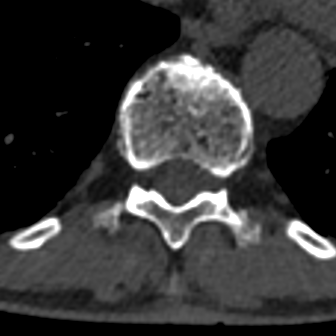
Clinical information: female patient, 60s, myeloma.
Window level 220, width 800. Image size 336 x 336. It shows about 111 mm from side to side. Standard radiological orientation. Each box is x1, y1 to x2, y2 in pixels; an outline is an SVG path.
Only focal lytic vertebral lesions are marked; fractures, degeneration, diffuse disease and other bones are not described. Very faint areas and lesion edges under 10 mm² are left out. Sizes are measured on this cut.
Axial CT slice, enlarged on the vertebra, standard (polyenergetic) image; non-contrast, dual-layer spectral CT.
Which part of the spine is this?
Thoracic spine.
Vertebra: x1=96 y1=56 x2=260 y2=247.
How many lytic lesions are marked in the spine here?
One focal osteolytic lesion.
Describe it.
8 by 6 mm focal osteolytic lesion, in 2 parts (size of the first), x1=218 y1=124 x2=240 y2=143 and x1=197 y1=137 x2=208 y2=148.